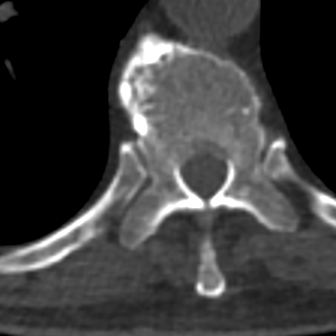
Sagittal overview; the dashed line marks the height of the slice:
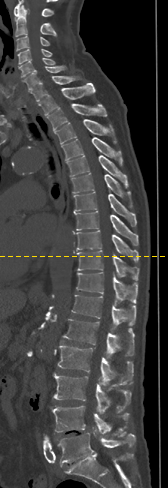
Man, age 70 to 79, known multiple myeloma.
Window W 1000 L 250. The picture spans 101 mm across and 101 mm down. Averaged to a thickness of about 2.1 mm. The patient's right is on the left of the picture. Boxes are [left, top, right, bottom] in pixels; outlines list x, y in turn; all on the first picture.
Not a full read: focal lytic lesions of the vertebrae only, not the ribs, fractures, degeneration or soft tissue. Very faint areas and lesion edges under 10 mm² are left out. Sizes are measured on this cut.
First image: spine CT, axial close-up, conventional image; unenhanced low-dose dual-energy scan.
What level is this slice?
Levels in the slice: T9 and T10.
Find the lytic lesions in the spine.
No lytic lesion is recorded on this cut.